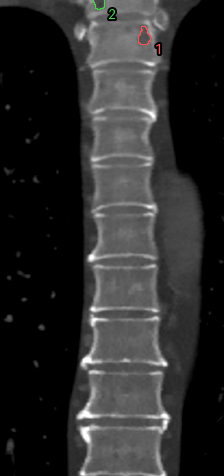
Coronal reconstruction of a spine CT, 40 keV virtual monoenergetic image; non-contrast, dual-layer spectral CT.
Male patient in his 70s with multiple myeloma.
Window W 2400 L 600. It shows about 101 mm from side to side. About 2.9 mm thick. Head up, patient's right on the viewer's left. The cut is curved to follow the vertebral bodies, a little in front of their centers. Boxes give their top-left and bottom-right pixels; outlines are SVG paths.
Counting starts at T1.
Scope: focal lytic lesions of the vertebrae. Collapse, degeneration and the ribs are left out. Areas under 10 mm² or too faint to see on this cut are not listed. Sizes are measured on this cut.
Levels shown: T1 to T10.
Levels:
T1: x1=87 y1=0 x2=158 y2=16
T2: x1=87 y1=20 x2=160 y2=66
T3: x1=88 y1=69 x2=155 y2=116
T4: x1=91 y1=117 x2=153 y2=160
T5: x1=92 y1=163 x2=155 y2=209
T6: x1=89 y1=213 x2=157 y2=260
T7: x1=91 y1=265 x2=158 y2=310
T8: x1=83 y1=317 x2=166 y2=364
T9: x1=78 y1=371 x2=168 y2=419
T10: x1=80 y1=424 x2=166 y2=475
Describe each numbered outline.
1. 0.8 x 0.5 cm focal lytic lesion, at x1=139 y1=27 x2=149 y2=43.
2. Partly shown focal lytic lesion, at x1=94 y1=0 x2=103 y2=8.